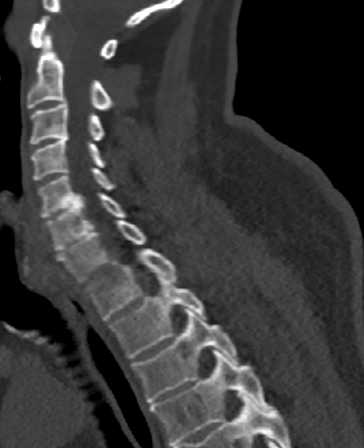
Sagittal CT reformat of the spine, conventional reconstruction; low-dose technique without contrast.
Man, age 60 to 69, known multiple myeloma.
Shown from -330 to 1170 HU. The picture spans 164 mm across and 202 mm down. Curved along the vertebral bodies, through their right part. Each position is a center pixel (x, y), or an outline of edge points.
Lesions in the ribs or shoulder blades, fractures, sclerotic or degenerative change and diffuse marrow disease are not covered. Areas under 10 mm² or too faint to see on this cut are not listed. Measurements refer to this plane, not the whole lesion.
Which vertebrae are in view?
Vertebrae in view: C1 to T5.
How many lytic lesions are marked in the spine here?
Three focal osteolytic lesions.
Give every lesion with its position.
- Focal osteolytic lesion, 7 mm, at center (186, 350).
- Focal osteolytic lesion, 11 mm, seen as 2 separate areas, of which the first was measured, center (180, 413) and center (195, 412).
- Focal osteolytic lesion, partly visible, at center (238, 443).